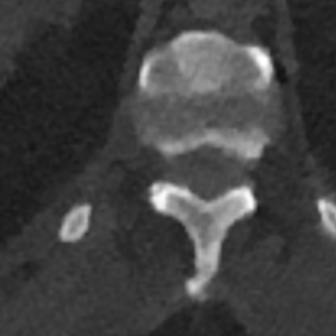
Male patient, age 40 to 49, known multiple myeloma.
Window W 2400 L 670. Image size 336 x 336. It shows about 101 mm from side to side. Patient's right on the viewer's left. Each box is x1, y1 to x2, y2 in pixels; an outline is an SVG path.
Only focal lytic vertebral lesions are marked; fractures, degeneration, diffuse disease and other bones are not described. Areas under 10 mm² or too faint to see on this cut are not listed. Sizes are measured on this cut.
Axial CT of the spine, zoomed in, monoenergetic 40 keV image; low-dose, no contrast.
The slice lies in the thoracic and lumbar spine.
Findings:
No focal lytic lesion is marked on this image.